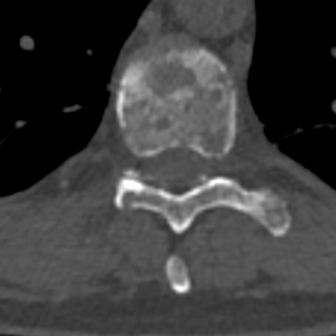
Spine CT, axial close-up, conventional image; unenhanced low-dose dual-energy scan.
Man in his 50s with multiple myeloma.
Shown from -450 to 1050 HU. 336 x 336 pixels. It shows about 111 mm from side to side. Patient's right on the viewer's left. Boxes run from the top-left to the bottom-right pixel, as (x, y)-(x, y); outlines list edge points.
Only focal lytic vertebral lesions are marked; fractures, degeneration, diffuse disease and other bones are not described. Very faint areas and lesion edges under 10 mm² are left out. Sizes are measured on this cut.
Region: thoracic spine.
Levels in the slice: T9 and T10.
The vertebra's cross-section is at (117, 50)-(287, 235).
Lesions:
5 by 4 mm osteolytic lesion, at (155, 118)-(169, 129). 9 by 7 mm osteolytic lesion, seen as 2 separate areas, of which the first was measured, (203, 128)-(225, 152) and (209, 91)-(222, 102).
Summary: two osteolytic lesions. Largest: 9 by 7 mm.